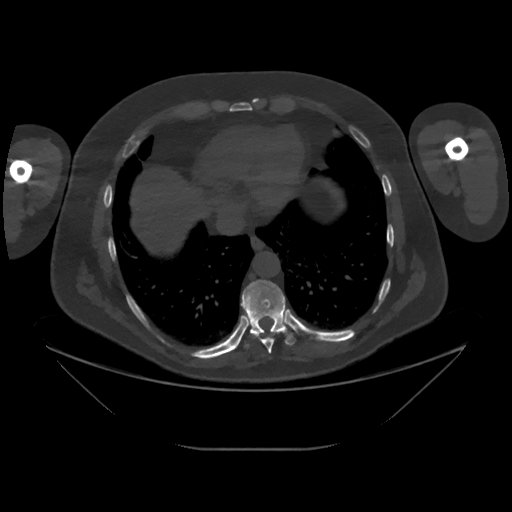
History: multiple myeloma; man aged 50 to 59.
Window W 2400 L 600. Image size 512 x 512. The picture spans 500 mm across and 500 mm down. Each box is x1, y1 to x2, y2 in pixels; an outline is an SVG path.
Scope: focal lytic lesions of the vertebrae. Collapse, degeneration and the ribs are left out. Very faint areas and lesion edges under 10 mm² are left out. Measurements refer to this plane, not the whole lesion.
CT, axial slice, full field of view, monoenergetic 40 keV image; non-contrast, dual-layer spectral CT.
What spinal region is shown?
Thoracic spine.
The slice cuts parts of T9 and T10.
Vertebra: x1=241 y1=280 x2=295 y2=344.
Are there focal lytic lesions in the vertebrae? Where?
No focal lytic lesion is marked on this image.